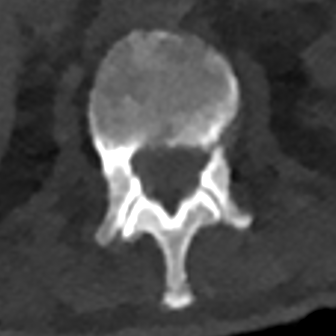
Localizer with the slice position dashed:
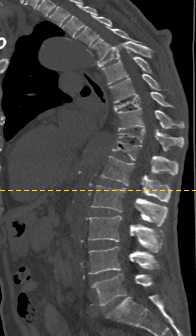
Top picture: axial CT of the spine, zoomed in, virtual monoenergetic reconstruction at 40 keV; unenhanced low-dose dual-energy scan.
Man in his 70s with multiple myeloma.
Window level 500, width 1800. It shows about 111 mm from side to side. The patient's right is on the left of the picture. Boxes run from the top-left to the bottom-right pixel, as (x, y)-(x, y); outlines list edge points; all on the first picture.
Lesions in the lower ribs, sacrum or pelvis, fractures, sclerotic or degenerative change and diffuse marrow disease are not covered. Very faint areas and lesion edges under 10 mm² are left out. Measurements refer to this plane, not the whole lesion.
The slice cuts parts of L1 and L2.
L2 lies at (90, 29)-(251, 244).
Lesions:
No focal lytic lesion is marked on this image.